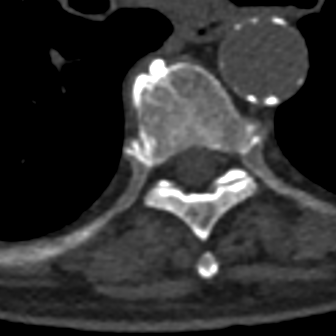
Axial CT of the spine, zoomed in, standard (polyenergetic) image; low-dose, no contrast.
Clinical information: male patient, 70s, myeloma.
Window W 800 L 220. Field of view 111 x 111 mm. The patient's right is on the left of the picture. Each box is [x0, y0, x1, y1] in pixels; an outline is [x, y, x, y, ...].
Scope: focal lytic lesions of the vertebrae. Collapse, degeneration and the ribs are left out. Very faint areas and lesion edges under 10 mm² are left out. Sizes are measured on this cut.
The slice lies in the thoracic spine.
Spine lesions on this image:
No lytic lesion is recorded on this cut.